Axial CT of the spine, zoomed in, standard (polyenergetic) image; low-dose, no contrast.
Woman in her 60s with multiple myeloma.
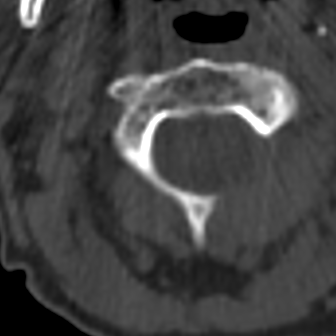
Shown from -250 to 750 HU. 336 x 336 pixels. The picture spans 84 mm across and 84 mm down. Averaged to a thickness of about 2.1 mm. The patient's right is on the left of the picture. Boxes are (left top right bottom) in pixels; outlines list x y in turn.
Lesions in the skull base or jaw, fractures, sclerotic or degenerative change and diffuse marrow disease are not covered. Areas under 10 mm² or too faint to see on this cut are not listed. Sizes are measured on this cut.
This is C2.
Recorded lesions:
| Finding | Size | Location |
|---|---|---|
| lytic lesion | 15 mm | (173 71 234 101) |